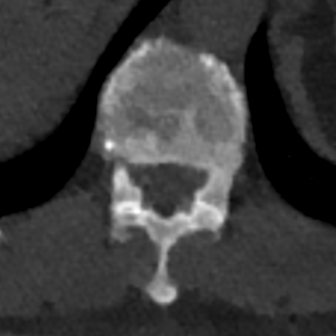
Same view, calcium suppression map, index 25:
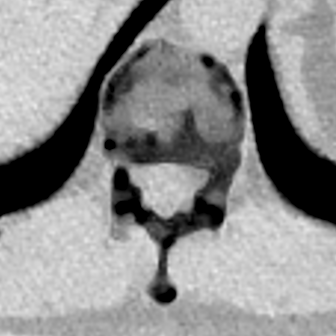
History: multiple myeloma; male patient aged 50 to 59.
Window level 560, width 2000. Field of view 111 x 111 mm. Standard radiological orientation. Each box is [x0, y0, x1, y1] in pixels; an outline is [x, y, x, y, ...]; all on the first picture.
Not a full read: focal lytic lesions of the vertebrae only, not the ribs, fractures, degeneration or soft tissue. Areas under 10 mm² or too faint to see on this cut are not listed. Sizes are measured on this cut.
First image: axial CT slice, enlarged on the vertebra, 40 keV virtual monoenergetic image; unenhanced low-dose dual-energy scan.
The slice lies in the thoracic spine.
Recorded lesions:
No focal lytic lesion is marked on this image.